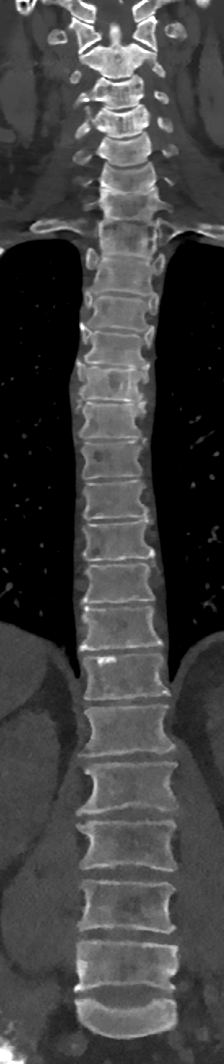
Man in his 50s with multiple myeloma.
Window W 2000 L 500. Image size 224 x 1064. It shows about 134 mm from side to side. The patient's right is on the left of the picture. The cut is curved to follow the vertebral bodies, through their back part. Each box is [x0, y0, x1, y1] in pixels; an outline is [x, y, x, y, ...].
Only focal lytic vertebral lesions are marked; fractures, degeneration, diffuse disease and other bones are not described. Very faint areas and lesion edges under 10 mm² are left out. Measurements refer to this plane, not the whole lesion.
Spine CT, coronal reformat, monoenergetic 40 keV image; low-dose, no contrast.
Levels shown: C1 to L5.
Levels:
C1: [48, 17, 184, 53]
C2: [69, 29, 164, 82]
C3: [77, 75, 168, 107]
C4: [74, 104, 173, 137]
C5: [73, 132, 177, 165]
C6: [78, 162, 172, 192]
C7: [84, 188, 167, 220]
T1: [99, 218, 156, 259]
T2: [91, 256, 152, 295]
T3: [89, 296, 146, 331]
T4: [84, 332, 143, 366]
T5: [79, 366, 142, 401]
T6: [79, 402, 140, 438]
T7: [81, 441, 142, 479]
T8: [83, 480, 147, 519]
T9: [82, 520, 153, 560]
T10: [82, 564, 153, 602]
T11: [79, 606, 161, 650]
T12: [82, 654, 169, 699]
L1: [79, 704, 174, 756]
L2: [78, 762, 177, 813]
L3: [77, 821, 176, 870]
L4: [78, 880, 174, 932]
L5: [74, 941, 177, 990]
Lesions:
0.7 x 0.3 cm focal lytic lesion, at [148, 227, 153, 237]. 0.5 x 0.3 cm focal lytic lesion, at [99, 275, 106, 280]. Focal lytic lesion, 0.7 x 0.5 cm, at [94, 450, 102, 461]. Focal lytic lesion, 1.0 x 0.5 cm, at [89, 507, 103, 515]. Focal lytic lesion, 1.4 x 0.6 cm, at [87, 528, 106, 545]. 0.6 x 0.5 cm focal lytic lesion, at [91, 547, 99, 555].
Total: six focal lytic lesions. The largest measures 1.4 x 0.6 cm.